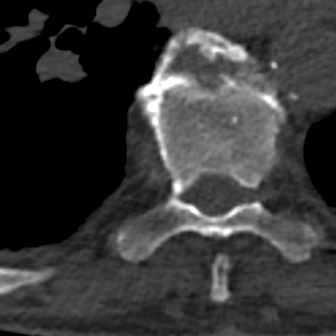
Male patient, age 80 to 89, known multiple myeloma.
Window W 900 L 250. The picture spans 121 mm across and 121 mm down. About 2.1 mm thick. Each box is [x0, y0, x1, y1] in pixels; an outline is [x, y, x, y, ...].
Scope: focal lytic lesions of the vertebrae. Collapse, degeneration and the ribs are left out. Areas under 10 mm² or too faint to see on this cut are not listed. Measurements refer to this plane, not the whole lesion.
Spine CT, axial close-up, conventional reconstruction; low-dose, no contrast.
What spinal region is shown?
Thoracic spine.
The vertebra's cross-section is at [120, 30, 309, 260].
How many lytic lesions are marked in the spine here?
No lytic lesion was outlined on this cut.